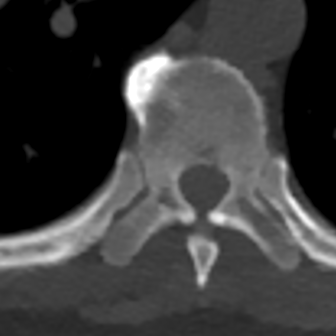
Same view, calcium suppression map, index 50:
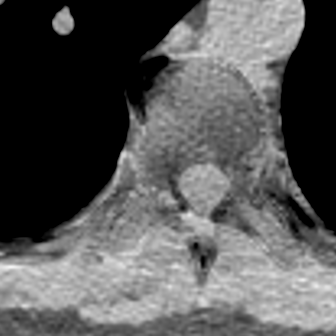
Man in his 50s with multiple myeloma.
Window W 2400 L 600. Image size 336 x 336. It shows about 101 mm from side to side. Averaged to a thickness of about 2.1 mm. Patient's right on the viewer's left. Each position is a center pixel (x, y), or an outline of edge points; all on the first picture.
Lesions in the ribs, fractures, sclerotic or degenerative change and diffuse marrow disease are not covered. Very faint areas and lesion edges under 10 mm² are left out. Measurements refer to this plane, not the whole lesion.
First image: transverse CT image centered on the spine, 40 keV virtual monoenergetic image; low-dose technique without contrast.
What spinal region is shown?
The slice lies in the thoracic spine.
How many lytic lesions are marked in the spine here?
One focal lytic lesion.
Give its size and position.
14 mm focal lytic lesion, outline (158, 99) (165, 99) (168, 108) (176, 117) (173, 124) (164, 130) (160, 140) (154, 144) (149, 139) (149, 107).